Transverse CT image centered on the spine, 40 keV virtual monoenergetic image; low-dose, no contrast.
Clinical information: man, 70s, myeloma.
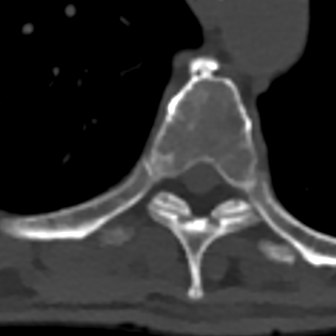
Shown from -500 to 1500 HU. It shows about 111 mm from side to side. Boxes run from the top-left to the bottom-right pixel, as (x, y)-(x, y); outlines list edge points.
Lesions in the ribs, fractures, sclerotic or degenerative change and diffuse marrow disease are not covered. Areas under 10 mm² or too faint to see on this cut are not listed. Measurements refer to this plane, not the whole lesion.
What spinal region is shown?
Region: thoracic spine.
The slice cuts parts of T5 and T6.
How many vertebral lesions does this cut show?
No lytic lesion was outlined on this cut.